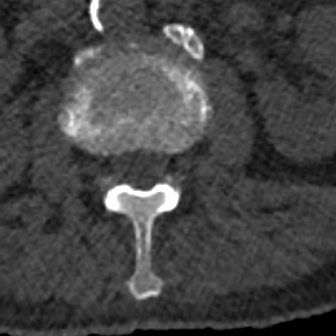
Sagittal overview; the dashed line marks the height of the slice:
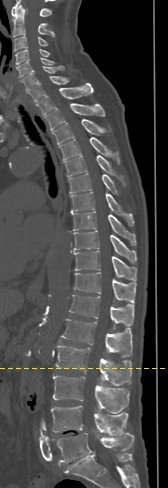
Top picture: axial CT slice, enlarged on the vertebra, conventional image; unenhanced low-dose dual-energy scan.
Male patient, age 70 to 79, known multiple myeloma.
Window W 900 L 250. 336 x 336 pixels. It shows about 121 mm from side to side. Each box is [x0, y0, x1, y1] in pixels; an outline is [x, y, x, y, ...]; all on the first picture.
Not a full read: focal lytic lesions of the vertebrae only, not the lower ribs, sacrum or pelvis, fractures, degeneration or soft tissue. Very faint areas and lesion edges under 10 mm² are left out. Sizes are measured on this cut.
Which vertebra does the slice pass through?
Levels in the slice: L2 and L3.
The vertebra's cross-section is at [61, 49, 210, 298].
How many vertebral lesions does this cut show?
No lytic lesion was outlined on this cut.